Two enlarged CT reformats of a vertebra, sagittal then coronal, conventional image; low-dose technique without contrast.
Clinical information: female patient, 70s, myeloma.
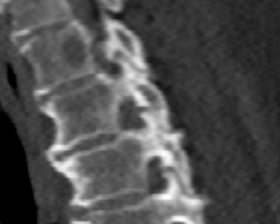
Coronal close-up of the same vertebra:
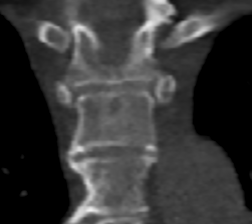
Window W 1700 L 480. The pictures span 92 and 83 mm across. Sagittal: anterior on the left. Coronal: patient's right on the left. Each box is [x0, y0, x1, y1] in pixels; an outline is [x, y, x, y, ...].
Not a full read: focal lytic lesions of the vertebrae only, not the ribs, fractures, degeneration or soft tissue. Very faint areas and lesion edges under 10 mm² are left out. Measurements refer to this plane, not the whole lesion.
Region: thoracic spine.
Centered on T3. Neighbors in view: T1, T2, T4 and T5.
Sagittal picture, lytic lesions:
- Osteolytic lesion, 1.0 x 0.6 cm, at [64, 36, 83, 65]; mean about 70 HU.
- Osteolytic lesion, 1.6 x 0.8 cm, outline [97, 85, 104, 87, 106, 91, 95, 97, 93, 100, 95, 108, 83, 111, 82, 118, 71, 118, 69, 112, 61, 110, 67, 104, 65, 98, 81, 96, 85, 91]; mean about 130 HU.
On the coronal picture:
- Osteolytic lesion, 1.2 x 0.6 cm, outline [84, 43, 88, 43, 96, 59, 100, 57, 107, 59, 109, 64, 102, 64, 100, 67, 106, 71, 105, 74, 87, 63, 81, 48]; mean about 130 HU.
- Osteolytic lesion, 0.7 x 0.5 cm, seen as 2 separate areas, of which the first was measured, [85, 99, 100, 118] and [109, 97, 120, 114].
- Osteolytic lesion, 0.6 x 0.4 cm, at [122, 168, 139, 180].
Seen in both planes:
The lesion at [64, 36, 83, 65] (sagittal) is the one at [81, 43, 109, 74] (coronal): 6 mm front to back, 9 mm side to side, 10 mm tall.